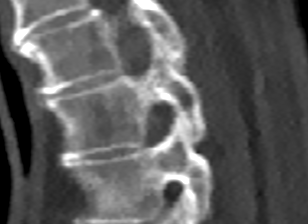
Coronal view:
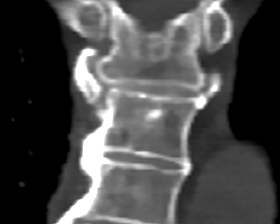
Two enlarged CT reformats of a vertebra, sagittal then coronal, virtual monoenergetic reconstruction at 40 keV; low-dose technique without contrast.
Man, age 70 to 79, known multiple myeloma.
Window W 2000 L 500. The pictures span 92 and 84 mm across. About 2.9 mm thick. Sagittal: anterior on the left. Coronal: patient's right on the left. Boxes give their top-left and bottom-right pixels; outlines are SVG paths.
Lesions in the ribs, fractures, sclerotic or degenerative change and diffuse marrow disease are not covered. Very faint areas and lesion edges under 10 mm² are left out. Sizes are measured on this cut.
Region: thoracic spine.
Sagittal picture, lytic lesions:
- Focal lytic lesion, 13 mm, at x1=89 y1=100 x2=112 y2=140.
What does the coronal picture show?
- Focal lytic lesion, 12 mm, at x1=163 y1=110 x2=180 y2=148.
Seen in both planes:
The lesion at x1=89 y1=100 x2=112 y2=140 (sagittal) is the one at x1=163 y1=110 x2=180 y2=148 (coronal): 7 mm front to back, 5 mm side to side, 12 mm tall.